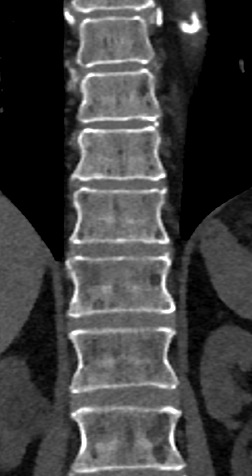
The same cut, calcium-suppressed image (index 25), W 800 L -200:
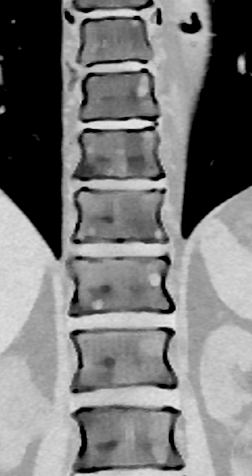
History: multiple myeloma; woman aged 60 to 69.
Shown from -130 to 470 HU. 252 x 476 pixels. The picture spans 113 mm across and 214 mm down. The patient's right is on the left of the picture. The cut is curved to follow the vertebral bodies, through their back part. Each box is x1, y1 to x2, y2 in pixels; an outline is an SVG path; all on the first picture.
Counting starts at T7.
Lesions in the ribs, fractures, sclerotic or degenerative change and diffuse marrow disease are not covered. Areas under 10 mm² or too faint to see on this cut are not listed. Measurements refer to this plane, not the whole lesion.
Top picture: coronal reconstruction of a spine CT, 80 keV virtual monoenergetic image; non-contrast, dual-layer spectral CT.
The image shows T7 to L2.
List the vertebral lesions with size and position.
Osteolytic lesion, 0.8 x 0.4 cm, at x1=139 y1=77 x2=147 y2=95. 1.0 x 0.7 cm osteolytic lesion, at x1=82 y1=271 x2=100 y2=286. Osteolytic lesion, 0.5 x 0.4 cm, at x1=93 y1=300 x2=102 y2=309. Osteolytic lesion, 0.6 x 0.5 cm, at x1=149 y1=274 x2=160 y2=284. 1.1 x 0.7 cm osteolytic lesion, at x1=153 y1=440 x2=168 y2=463.
In all, five osteolytic lesions on this image.